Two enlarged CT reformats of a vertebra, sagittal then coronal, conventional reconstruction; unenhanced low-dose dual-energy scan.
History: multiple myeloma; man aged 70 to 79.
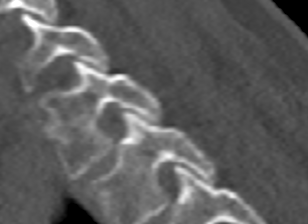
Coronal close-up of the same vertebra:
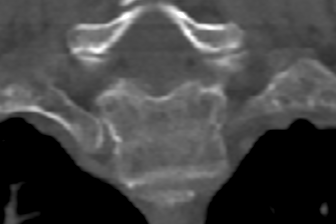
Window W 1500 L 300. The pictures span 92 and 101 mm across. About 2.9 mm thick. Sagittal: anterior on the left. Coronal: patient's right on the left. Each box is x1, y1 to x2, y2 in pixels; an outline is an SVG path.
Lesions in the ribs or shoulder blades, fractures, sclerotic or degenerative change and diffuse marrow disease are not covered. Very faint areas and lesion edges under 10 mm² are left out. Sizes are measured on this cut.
Region: cervical and thoracic spine.
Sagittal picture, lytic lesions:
0.8 x 0.3 cm lytic lesion, at x1=48 y1=98 x2=66 y2=122. Lytic lesion, 1.0 x 0.9 cm, outline M69 134H81L80 142L92 145V154L85 155L74 164L68 163L67 155L63 151L70 148Z.
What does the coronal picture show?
0.4 x 0.3 cm lytic lesion, at x1=132 y1=160 x2=142 y2=171. 0.8 x 0.5 cm lytic lesion, outline M202 100L209 101V115L200 118L186 116L188 106L192 102L199 103Z. 1.0 x 0.6 cm lytic lesion, outline M202 132L212 133L219 150V159L208 163L201 160L207 147V142L198 138Z.
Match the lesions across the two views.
Sagittal x1=48 y1=98 x2=66 y2=122 matches coronal x1=186 y1=100 x2=209 y2=118.
Sagittal x1=63 y1=134 x2=92 y2=164 matches coronal x1=198 y1=132 x2=220 y2=163.